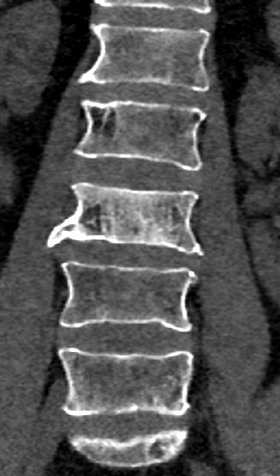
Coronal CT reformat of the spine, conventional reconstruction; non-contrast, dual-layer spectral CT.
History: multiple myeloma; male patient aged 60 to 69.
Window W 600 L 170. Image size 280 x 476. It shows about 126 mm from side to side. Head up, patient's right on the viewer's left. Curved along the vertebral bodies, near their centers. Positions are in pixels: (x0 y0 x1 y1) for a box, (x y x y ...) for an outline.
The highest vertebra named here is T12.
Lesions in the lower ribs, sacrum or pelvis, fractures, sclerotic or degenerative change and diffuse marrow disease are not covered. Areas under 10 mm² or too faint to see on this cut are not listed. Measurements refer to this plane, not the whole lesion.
Levels shown: T12 to L5.
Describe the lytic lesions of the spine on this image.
Focal osteolytic lesion, 15 mm, at (91 109 114 136).
Focal osteolytic lesion, 13 mm, at (81 204 100 233).